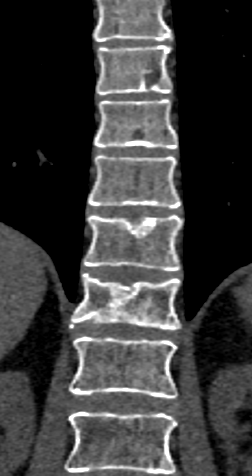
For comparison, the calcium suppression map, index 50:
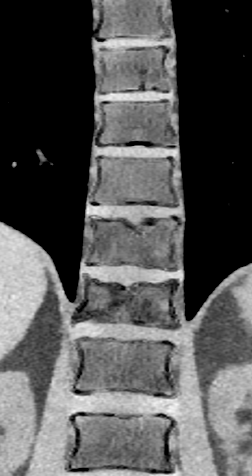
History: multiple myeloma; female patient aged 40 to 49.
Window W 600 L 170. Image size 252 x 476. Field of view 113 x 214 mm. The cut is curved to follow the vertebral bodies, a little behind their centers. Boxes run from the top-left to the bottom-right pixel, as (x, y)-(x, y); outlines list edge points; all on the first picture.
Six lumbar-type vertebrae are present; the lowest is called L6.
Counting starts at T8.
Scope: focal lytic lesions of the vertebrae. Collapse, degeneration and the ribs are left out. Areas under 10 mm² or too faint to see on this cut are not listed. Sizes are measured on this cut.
First image: spine CT, coronal reformat, standard (polyenergetic) image; low-dose technique without contrast.
Vertebrae in view: T8 to L3.
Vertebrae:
T8: (93, 0)-(170, 40); T9: (95, 46)-(170, 94); T10: (93, 99)-(177, 147); T11: (89, 155)-(179, 207); T12: (82, 215)-(183, 269); L1: (71, 274)-(179, 329); L2: (69, 337)-(176, 397); L3: (65, 412)-(176, 472)
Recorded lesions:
| Finding | Size | Location |
|---|---|---|
| osteolytic lesion | 17 by 8 mm | (145, 55)-(161, 90) |
| osteolytic lesion | 6 by 4 mm | (132, 130)-(144, 138) |
| osteolytic lesion | 7 by 2 mm | (134, 171)-(139, 185) |